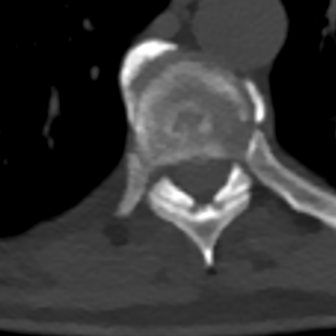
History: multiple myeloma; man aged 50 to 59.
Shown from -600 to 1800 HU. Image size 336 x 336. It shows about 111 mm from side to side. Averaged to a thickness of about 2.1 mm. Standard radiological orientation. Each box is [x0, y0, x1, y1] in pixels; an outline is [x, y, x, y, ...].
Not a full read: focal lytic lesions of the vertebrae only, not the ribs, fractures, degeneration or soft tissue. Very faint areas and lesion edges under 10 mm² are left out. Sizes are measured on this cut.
Axial CT slice, enlarged on the vertebra, monoenergetic 40 keV image; unenhanced low-dose dual-energy scan.
The slice lies in the thoracic spine.
Findings:
No lytic lesion is recorded on this cut.